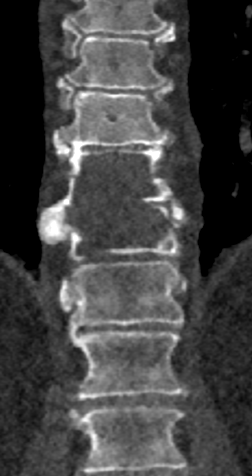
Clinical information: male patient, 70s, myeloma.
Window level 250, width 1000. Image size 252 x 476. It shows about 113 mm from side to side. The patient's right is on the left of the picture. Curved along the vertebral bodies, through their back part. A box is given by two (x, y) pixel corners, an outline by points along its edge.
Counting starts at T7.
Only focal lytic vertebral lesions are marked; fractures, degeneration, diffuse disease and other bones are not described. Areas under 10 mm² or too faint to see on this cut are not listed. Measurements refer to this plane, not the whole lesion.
Coronal CT reformat of the spine, conventional image; unenhanced low-dose dual-energy scan.
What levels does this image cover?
Vertebrae in view: T7 to L2.
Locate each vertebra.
T7: (73, 0)-(164, 33); T8: (68, 37)-(162, 89); T9: (65, 92)-(166, 148); T10: (65, 149)-(171, 197); T11: (46, 152)-(183, 259); T12: (70, 262)-(183, 327); L1: (71, 332)-(185, 398); L2: (71, 407)-(185, 471)
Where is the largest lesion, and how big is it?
- Lytic lesion, 49 x 42 mm, outline (114, 152) (148, 158) (148, 181) (155, 193) (138, 202) (157, 210) (166, 223) (144, 230) (144, 243) (149, 246) (92, 249) (89, 243) (95, 238) (69, 222) (67, 208) (84, 159) (105, 155) (111, 160) (109, 154).